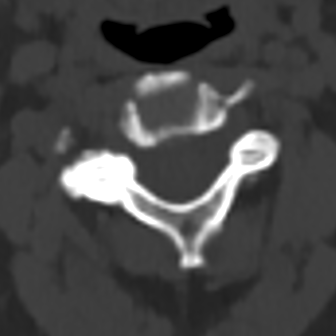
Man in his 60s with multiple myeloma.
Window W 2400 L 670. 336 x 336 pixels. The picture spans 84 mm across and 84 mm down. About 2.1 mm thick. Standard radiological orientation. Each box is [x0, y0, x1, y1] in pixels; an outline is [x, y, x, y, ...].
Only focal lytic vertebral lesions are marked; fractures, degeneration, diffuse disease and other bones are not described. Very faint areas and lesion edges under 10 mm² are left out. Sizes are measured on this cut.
Transverse CT image centered on the spine, monoenergetic 40 keV image; low-dose technique without contrast.
Levels in the slice: C2 and C3.
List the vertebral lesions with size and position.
No focal lytic lesion is marked on this image.